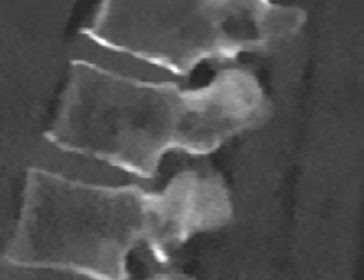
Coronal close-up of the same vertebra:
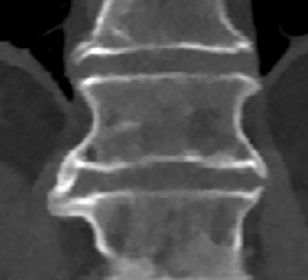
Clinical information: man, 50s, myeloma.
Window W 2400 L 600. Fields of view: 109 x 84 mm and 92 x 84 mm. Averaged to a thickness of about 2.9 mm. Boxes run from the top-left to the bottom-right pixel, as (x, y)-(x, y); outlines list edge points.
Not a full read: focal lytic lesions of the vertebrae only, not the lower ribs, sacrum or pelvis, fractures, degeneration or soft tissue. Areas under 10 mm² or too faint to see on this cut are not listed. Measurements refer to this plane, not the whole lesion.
Two enlarged CT reformats of a vertebra, sagittal then coronal, 40 keV virtual monoenergetic image; low-dose, no contrast.
Region: thoracic and lumbar spine.
Centered on L1. Neighbors in view: T12 and L2.
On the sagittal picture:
Lytic lesion, 11 x 7 mm, at (223, 13)-(257, 38).
Lytic lesion, 16 x 12 mm, seen as 2 separate areas, of which the first was measured, outline (88, 99) (92, 99) (88, 127) (99, 134) (108, 130) (102, 113) (112, 107) (120, 112) (120, 116) (114, 120) (117, 134) (108, 137) (107, 147) (97, 149) (83, 144) (79, 138) (82, 128) (80, 116) (87, 107) and (132, 105)-(159, 127).
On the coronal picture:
Lytic lesion, 17 x 11 mm, outline (208, 109) (217, 111) (218, 116) (213, 119) (213, 128) (219, 136) (231, 140) (232, 146) (228, 147) (225, 144) (221, 149) (216, 149) (211, 137) (205, 137) (201, 143) (193, 143) (185, 134) (188, 124) (185, 117) (198, 110).
Lytic lesion, 10 x 7 mm, outline (127, 221) (128, 236) (125, 244) (130, 248) (137, 247) (136, 251) (118, 251) (109, 241) (110, 235).